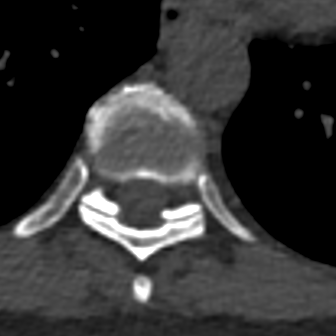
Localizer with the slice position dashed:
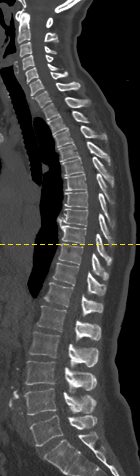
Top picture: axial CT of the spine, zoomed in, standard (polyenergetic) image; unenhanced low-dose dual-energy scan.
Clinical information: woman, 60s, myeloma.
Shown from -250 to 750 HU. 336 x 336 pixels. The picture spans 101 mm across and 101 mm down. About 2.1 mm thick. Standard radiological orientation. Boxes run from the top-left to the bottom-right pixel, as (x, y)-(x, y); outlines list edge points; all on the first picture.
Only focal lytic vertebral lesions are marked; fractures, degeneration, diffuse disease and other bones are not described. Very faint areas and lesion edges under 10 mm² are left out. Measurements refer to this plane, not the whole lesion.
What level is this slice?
The slice cuts parts of T8, T9 and T10.
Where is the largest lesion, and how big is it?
No lytic lesion was outlined on this cut.